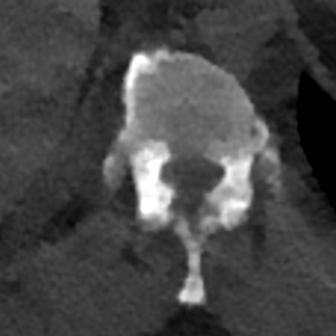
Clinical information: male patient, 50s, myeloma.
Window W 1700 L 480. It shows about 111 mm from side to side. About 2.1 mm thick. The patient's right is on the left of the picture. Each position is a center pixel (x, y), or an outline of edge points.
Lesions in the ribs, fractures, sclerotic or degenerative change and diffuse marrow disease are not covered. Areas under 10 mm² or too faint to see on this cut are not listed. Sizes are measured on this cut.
Axial CT of the spine, zoomed in, virtual monoenergetic reconstruction at 40 keV; unenhanced low-dose dual-energy scan.
Region: thoracic spine.
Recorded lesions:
No lytic lesion was outlined on this cut.